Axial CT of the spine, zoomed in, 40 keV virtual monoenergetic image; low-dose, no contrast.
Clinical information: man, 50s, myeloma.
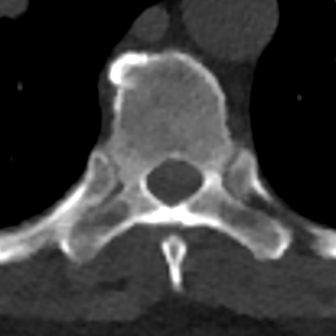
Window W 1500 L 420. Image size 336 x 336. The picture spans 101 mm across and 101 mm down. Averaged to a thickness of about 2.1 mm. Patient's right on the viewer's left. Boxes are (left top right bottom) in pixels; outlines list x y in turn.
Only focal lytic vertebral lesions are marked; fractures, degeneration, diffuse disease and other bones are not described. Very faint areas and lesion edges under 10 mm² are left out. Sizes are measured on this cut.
Region: thoracic spine.
Vertebra: (62 50 286 261).
Recorded lesions:
No lytic lesion is recorded on this cut.